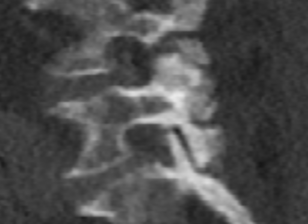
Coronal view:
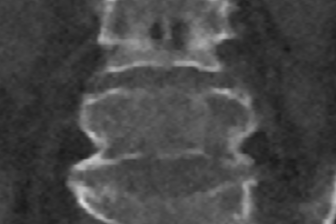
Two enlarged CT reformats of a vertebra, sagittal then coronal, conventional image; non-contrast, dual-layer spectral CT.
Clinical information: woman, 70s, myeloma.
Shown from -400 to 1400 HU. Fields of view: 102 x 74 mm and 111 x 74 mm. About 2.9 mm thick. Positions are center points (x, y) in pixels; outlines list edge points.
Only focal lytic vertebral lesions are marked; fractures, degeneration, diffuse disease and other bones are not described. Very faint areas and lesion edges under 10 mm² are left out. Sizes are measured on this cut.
Lumbar spine.
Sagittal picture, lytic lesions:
- 10 mm focal osteolytic lesion, at center (119, 109).
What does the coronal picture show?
- 13 mm focal osteolytic lesion, at center (225, 111).
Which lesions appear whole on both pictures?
The lesion at center (119, 109) (sagittal) is the one at center (225, 111) (coronal): 8 mm front to back, 12 mm side to side, 9 mm tall.